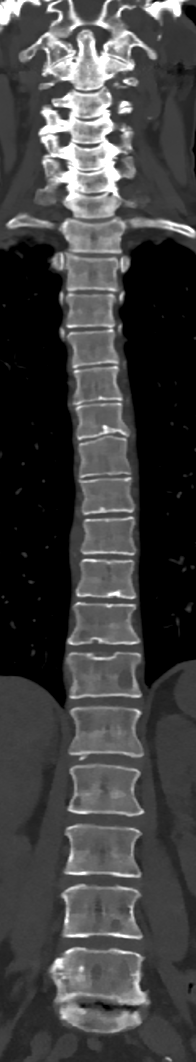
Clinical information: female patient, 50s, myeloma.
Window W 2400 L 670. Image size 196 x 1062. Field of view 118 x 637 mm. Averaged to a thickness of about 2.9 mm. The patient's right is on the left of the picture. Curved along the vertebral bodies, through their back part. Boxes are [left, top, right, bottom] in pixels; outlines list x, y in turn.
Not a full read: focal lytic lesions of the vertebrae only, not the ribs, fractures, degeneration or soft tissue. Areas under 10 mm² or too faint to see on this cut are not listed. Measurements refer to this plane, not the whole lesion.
Spine CT, coronal reformat, 40 keV virtual monoenergetic image; non-contrast, dual-layer spectral CT.
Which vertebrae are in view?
Vertebrae in view: C1 to L5.
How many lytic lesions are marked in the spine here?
Five focal osteolytic lesions.
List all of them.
Focal osteolytic lesion, 7 x 4 mm, at [79, 631, 88, 637].
Focal osteolytic lesion, 11 x 9 mm, at [118, 670, 132, 686].
Focal osteolytic lesion, 6 x 4 mm, at [74, 798, 80, 806].
Focal osteolytic lesion, 6 x 5 mm, at [111, 920, 119, 927].
Focal osteolytic lesion, 6 x 5 mm, at [120, 905, 128, 912].